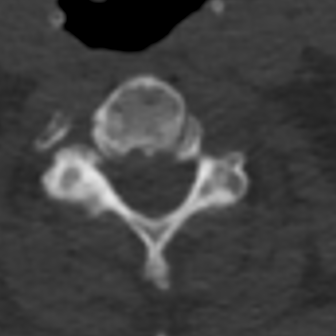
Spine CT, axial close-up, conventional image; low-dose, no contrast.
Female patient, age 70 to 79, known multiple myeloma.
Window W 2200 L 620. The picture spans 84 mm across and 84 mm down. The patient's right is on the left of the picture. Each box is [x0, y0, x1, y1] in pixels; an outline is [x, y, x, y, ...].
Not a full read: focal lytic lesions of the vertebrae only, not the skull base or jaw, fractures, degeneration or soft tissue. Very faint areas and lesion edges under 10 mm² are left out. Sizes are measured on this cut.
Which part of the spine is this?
The slice lies in the cervical spine.
The slice cuts parts of C4 and C5.
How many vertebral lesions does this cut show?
No lytic lesion was outlined on this cut.